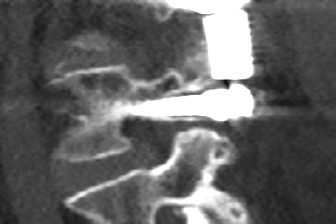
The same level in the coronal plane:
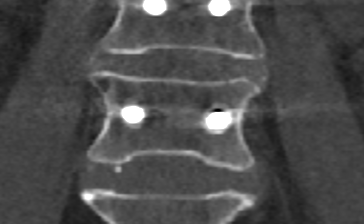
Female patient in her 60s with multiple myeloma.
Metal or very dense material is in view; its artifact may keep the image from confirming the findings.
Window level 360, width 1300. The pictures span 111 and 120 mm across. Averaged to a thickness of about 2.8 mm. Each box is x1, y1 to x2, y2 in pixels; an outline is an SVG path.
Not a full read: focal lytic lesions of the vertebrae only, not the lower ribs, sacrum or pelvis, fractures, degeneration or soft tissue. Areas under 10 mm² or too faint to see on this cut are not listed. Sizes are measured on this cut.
Sagittal and coronal CT close-ups of one vertebra, conventional image; low-dose technique without contrast.
Lumbar spine.
Centered on L4. Neighbors in view: L3 and L5.
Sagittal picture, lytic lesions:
- Osteolytic lesion, 5 by 4 mm, at x1=82 y1=75 x2=97 y2=88.
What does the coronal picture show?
Osteolytic lesion, 4 by 4 mm, at x1=98 y1=78 x2=109 y2=90.
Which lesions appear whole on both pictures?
Sagittal x1=82 y1=75 x2=97 y2=88 matches coronal x1=98 y1=78 x2=109 y2=90; AP 5 mm, transverse 4 mm, craniocaudal 4 mm.